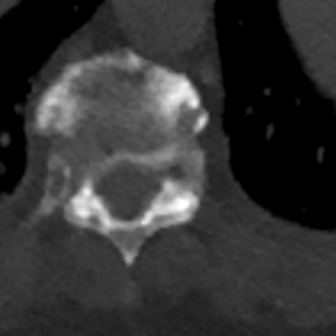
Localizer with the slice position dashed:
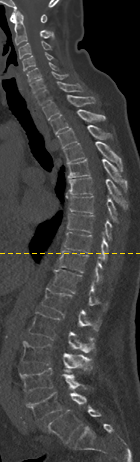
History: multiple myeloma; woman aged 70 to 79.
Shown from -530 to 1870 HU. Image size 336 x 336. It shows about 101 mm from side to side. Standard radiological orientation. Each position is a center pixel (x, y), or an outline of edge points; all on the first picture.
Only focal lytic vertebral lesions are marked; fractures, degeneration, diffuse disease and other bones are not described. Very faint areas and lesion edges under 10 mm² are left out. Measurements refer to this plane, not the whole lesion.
First image: transverse CT image centered on the spine, monoenergetic 40 keV image; non-contrast, dual-layer spectral CT.
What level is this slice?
The slice cuts parts of T9 and T10.
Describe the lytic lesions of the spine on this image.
- 9 x 4 mm osteolytic lesion, at center (130, 77).